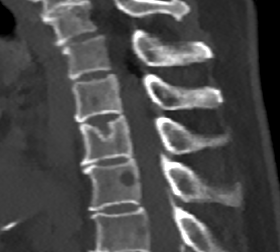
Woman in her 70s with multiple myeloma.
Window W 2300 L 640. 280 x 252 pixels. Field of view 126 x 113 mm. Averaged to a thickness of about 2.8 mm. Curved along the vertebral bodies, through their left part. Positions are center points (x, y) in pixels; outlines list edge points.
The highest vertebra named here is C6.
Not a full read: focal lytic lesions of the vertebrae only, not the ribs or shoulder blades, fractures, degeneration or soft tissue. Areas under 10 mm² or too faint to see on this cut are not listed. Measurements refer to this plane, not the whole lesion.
Spine CT, sagittal reformat, monoenergetic 40 keV image; unenhanced low-dose dual-energy scan.
Levels shown: C6 to T5.
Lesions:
[{"label": "focal osteolytic lesion", "size": "1.2 x 0.5 cm", "location": "center (164, 95)"},
{"label": "focal osteolytic lesion", "size": "0.7 x 0.3 cm", "location": "center (179, 144)"},
{"label": "focal osteolytic lesion", "size": "0.7 x 0.6 cm", "location": "center (126, 178)"}]